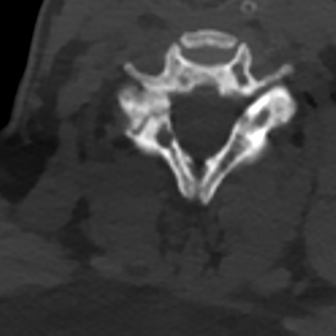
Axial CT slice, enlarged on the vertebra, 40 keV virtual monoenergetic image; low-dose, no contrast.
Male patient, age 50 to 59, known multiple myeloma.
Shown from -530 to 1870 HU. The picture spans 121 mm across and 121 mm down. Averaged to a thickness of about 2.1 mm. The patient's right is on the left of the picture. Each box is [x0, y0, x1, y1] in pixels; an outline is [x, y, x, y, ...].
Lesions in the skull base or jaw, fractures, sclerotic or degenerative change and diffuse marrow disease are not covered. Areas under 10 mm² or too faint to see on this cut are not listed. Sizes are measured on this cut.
Cervical spine.
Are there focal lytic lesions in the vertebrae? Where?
Focal lytic lesion, 5 x 2 mm, at [200, 86, 214, 92]. Focal lytic lesion, 7 x 4 mm, at [233, 65, 245, 82].
Summary: two focal lytic lesions. The largest measures 7 x 4 mm.